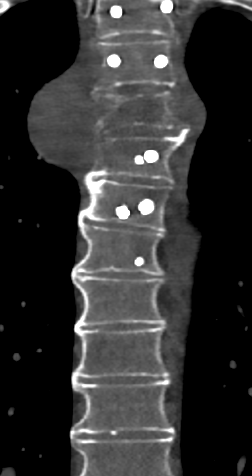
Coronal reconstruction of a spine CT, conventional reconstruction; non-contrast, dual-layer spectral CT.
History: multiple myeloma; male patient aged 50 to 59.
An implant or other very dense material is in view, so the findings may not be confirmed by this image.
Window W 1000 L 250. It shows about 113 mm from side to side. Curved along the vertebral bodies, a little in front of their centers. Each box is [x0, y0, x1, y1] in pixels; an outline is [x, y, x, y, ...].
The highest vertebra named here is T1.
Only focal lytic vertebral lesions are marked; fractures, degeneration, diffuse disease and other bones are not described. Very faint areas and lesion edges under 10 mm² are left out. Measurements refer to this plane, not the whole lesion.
The image shows T1 to T10.
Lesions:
25 x 14 mm lytic lesion, at [86, 335, 134, 367].
Summary: one lytic lesion.